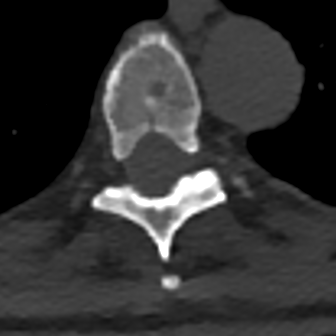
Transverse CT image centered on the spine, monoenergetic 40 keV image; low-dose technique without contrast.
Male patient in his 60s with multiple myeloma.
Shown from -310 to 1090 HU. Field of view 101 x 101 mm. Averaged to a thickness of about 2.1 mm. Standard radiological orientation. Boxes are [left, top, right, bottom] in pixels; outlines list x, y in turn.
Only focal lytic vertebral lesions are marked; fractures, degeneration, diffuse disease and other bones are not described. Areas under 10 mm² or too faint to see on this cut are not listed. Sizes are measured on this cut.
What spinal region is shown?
Thoracic spine.
This is T6.
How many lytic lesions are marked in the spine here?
One osteolytic lesion.
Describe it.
5 mm osteolytic lesion, at [149, 81, 164, 95].